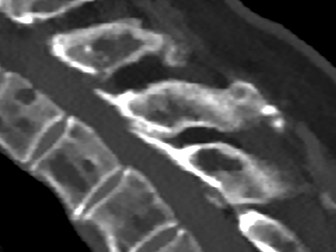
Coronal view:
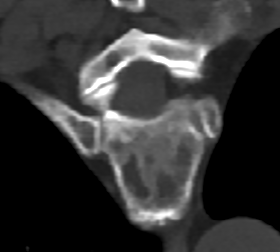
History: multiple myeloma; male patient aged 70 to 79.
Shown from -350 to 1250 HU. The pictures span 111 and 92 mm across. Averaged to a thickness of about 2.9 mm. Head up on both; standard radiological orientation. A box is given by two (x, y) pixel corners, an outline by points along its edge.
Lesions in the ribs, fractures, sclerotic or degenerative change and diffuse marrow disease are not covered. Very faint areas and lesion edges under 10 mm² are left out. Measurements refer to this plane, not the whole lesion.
Spine CT, one level in sagittal and coronal reformats, monoenergetic 40 keV image; unenhanced low-dose dual-energy scan.
The pictures show the thoracic spine.
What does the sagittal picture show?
- Lytic lesion, 7 by 4 mm, seen as 2 separate areas, of which the first was measured, (14, 118)-(34, 133) and (0, 118)-(19, 143).
- Lytic lesion, 7 by 5 mm, at (15, 89)-(34, 104).
- Lytic lesion, 16 by 8 mm, outline (59, 152) (66, 156) (78, 171) (79, 176) (87, 182) (84, 191) (56, 180) (50, 168) (50, 161).
- Lytic lesion, 5 by 3 mm, at (82, 160)-(93, 171).
- Lytic lesion, 16 by 10 mm, outline (146, 196) (149, 197) (150, 204) (161, 211) (164, 218) (152, 229) (141, 234) (137, 240) (130, 242) (120, 233) (135, 231) (127, 221) (133, 215) (142, 216) (147, 211).
- Lytic lesion, 15 by 7 mm, at (198, 149)-(241, 170).
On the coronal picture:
- Lytic lesion, 15 by 7 mm, outline (132, 155) (135, 157) (138, 174) (149, 193) (146, 198) (138, 198) (133, 188) (124, 183) (124, 172) (121, 168).
- Lytic lesion, 8 by 6 mm, seen as 2 separate areas, of which the first was measured, (157, 176)-(176, 199) and (177, 143)-(191, 167).
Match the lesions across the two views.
The lesion at (50, 152)-(87, 191) (sagittal) is the one at (121, 155)-(149, 198) (coronal).